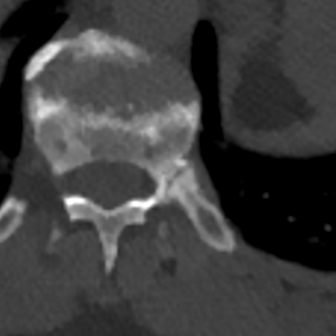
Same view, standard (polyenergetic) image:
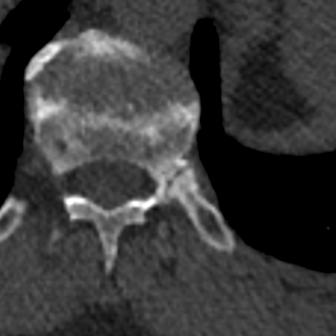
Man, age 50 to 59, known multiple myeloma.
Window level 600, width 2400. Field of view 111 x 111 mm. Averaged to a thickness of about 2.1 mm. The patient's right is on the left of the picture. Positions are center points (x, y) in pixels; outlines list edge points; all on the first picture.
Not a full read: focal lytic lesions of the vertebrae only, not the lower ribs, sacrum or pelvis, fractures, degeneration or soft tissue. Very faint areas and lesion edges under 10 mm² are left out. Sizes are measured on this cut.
Top picture: axial CT of the spine, zoomed in, virtual monoenergetic reconstruction at 40 keV; non-contrast, dual-layer spectral CT.
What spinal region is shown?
The slice lies in the thoracic and lumbar spine.
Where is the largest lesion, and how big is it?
No focal lytic lesion is marked on this image.